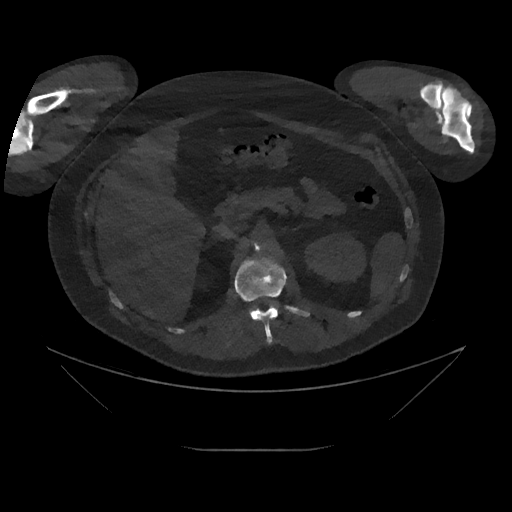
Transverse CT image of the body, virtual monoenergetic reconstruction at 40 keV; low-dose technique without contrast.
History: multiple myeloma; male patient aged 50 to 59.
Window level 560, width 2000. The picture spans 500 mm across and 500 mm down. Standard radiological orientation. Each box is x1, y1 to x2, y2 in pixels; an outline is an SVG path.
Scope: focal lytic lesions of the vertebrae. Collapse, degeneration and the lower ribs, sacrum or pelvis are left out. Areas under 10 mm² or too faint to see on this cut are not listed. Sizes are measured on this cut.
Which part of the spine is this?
Lumbar spine.
The vertebra's cross-section is at x1=235 y1=261 x2=309 y2=341.
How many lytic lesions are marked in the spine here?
No lytic lesion was outlined on this cut.